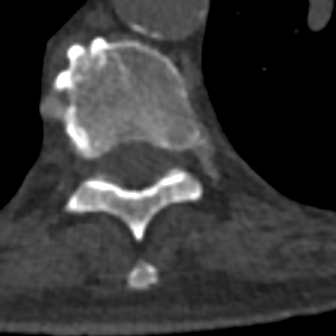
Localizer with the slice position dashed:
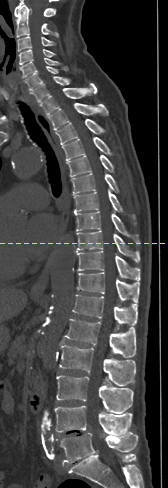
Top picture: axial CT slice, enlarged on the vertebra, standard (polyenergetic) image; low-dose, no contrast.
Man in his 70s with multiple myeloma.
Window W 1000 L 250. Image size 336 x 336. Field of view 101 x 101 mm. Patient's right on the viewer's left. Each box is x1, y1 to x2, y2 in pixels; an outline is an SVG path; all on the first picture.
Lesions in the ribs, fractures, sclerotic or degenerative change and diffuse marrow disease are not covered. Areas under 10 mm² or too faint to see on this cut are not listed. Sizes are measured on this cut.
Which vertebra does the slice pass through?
The slice cuts parts of T8 and T9.
The vertebra's cross-section is at x1=55 y1=40 x2=202 y2=238.
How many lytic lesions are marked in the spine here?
No lytic lesion is recorded on this cut.